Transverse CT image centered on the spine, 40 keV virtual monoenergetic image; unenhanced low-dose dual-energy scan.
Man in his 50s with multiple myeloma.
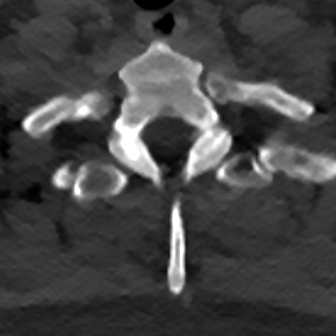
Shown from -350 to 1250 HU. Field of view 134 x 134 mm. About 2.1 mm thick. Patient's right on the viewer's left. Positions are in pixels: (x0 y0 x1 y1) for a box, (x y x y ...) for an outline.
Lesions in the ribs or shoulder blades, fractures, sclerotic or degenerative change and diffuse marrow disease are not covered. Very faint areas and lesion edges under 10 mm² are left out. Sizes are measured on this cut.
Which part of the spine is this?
Region: cervical and thoracic spine.
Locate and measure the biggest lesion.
No lytic lesion is recorded on this cut.